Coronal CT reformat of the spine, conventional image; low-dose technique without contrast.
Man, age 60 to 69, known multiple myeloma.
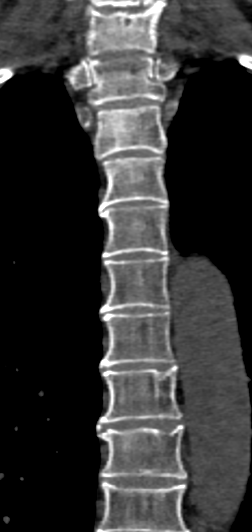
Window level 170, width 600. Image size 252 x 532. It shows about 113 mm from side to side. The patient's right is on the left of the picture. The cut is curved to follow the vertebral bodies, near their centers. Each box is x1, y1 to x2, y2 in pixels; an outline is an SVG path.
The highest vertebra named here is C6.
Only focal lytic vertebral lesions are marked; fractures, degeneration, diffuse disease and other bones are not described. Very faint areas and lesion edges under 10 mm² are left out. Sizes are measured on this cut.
Vertebrae in view: C6 to T9.
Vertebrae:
C6: x1=90 y1=0 x2=152 y2=5
C7: x1=87 y1=0 x2=164 y2=54
T1: x1=89 y1=56 x2=164 y2=104
T2: x1=94 y1=106 x2=167 y2=157
T3: x1=101 y1=156 x2=167 y2=205
T4: x1=102 y1=205 x2=168 y2=256
T5: x1=103 y1=258 x2=169 y2=309
T6: x1=102 y1=313 x2=173 y2=365
T7: x1=100 y1=368 x2=182 y2=422
T8: x1=101 y1=426 x2=186 y2=478
T9: x1=98 y1=484 x2=189 y2=531
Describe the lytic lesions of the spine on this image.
19 x 6 mm lytic lesion, at x1=97 y1=61 x2=139 y2=73. Lytic lesion, 8 x 5 mm, in 2 parts (size of the first), x1=139 y1=112 x2=156 y2=123 and x1=150 y1=126 x2=158 y2=138. 9 x 4 mm lytic lesion, at x1=116 y1=283 x2=125 y2=302. 9 x 4 mm lytic lesion, at x1=138 y1=322 x2=147 y2=342. 6 x 5 mm lytic lesion, in 2 parts (size of the first), x1=159 y1=398 x2=171 y2=408 and x1=159 y1=381 x2=169 y2=391. Lytic lesion, 11 x 8 mm, at x1=161 y1=434 x2=177 y2=456.
Total: six lytic lesions. The largest measures 19 x 6 mm.